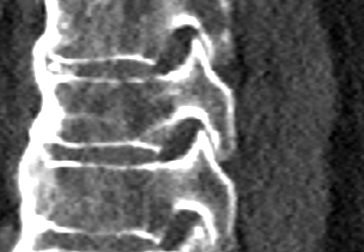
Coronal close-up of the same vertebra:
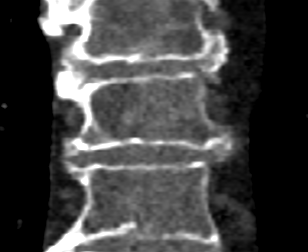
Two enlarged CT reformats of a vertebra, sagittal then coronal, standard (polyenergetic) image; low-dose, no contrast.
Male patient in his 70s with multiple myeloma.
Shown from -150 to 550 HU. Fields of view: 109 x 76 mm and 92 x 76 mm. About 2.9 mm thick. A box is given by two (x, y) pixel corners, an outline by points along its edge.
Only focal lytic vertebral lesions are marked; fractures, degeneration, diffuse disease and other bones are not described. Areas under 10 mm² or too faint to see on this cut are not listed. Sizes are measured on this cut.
Region: thoracic spine.
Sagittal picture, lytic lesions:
Partly shown focal osteolytic lesion, at (68, 0)-(93, 32).
Partly shown focal osteolytic lesion, at (124, 0)-(152, 22).
0.7 x 0.4 cm focal osteolytic lesion, at (88, 102)-(110, 116).
1.8 x 1.6 cm focal osteolytic lesion, at (118, 78)-(175, 136).
0.9 x 0.6 cm focal osteolytic lesion, in 2 parts (size of the first), (124, 171)-(145, 198) and (150, 203)-(168, 229).
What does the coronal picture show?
Partly shown focal osteolytic lesion, at (169, 0)-(201, 53).
1.8 x 1.3 cm focal osteolytic lesion, at (91, 82)-(136, 137).
1.0 x 0.6 cm focal osteolytic lesion, at (176, 122)-(209, 143).
1.2 x 0.9 cm focal osteolytic lesion, at (91, 170)-(123, 207).
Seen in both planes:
Sagittal (118, 78)-(175, 136) matches coronal (91, 82)-(136, 137); AP 17 mm, transverse 14 mm, craniocaudal 18 mm.